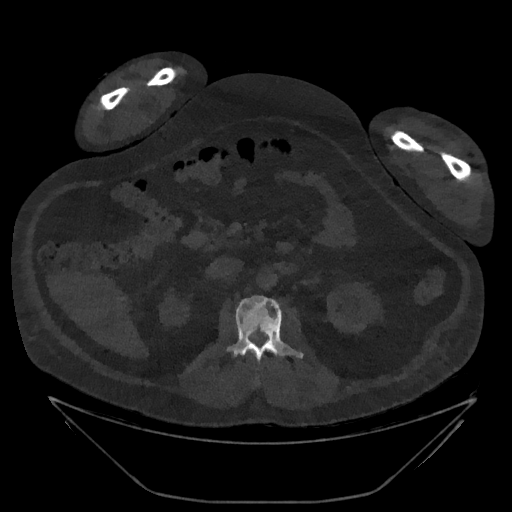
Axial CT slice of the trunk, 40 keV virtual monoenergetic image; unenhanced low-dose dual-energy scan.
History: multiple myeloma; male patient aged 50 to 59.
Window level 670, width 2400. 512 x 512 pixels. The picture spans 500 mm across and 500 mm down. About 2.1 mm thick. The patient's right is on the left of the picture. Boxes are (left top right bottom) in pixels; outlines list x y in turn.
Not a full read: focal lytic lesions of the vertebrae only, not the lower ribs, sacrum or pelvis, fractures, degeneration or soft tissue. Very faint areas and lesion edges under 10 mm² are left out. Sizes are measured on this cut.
The slice lies in the lumbar spine.
Level: L2.
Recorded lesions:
[{"label": "focal osteolytic lesion", "size": "7 by 3 mm", "location": "(240 317 242 323)"},
{"label": "focal osteolytic lesion", "size": "10 by 8 mm", "location": "(242 304 251 311)"},
{"label": "focal osteolytic lesion", "size": "18 by 8 mm", "location": "(265 301 276 317)"},
{"label": "focal osteolytic lesion", "size": "7 by 3 mm", "location": "(273 331 275 337)"}]